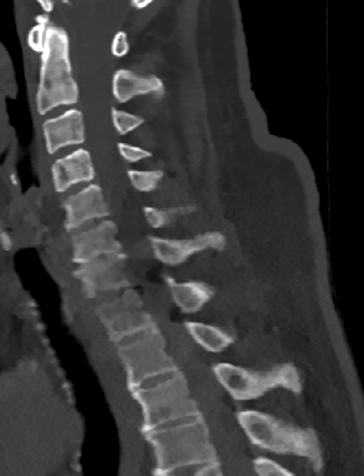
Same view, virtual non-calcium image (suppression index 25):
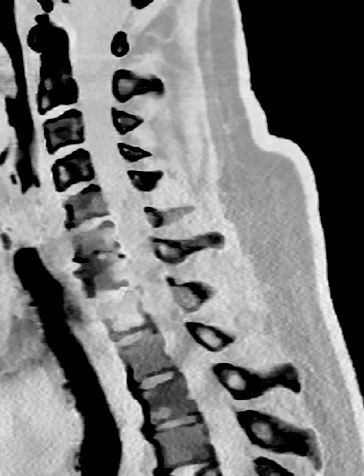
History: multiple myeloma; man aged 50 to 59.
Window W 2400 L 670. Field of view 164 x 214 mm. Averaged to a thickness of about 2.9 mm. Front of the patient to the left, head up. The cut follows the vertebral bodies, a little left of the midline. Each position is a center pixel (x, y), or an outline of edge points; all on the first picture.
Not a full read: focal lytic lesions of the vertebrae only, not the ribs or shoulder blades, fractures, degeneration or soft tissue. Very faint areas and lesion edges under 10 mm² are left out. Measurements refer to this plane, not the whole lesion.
First image: sagittal CT reformat of the spine, virtual monoenergetic reconstruction at 40 keV; unenhanced low-dose dual-energy scan.
The image shows C1 to T5.
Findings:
| Label | Size on this cut | Position |
|---|---|---|
| lytic lesion | 6 x 3 mm | center (48, 84) |